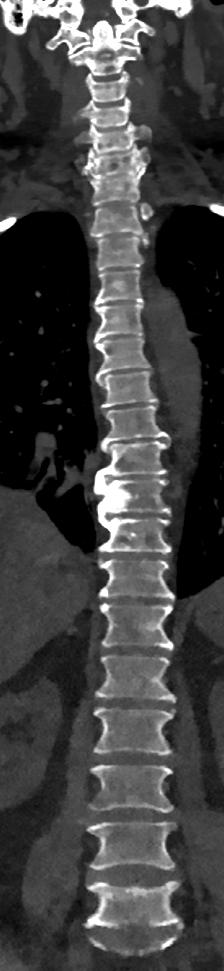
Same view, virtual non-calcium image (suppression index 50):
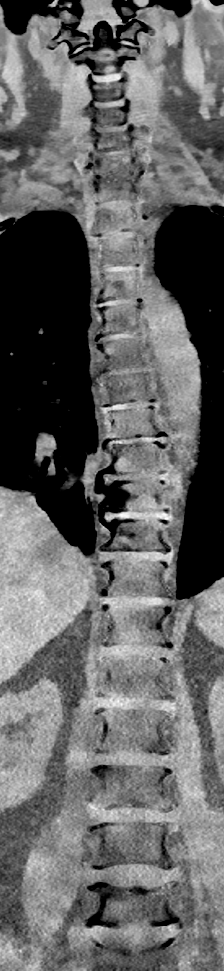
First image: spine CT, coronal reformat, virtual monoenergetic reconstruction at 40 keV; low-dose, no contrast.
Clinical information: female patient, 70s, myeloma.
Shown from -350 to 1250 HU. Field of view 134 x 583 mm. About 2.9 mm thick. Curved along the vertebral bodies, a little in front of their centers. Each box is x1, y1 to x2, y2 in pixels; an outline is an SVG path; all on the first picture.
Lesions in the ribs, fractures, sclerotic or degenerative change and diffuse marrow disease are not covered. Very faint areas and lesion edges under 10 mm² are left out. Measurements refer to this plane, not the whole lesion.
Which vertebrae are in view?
Vertebrae in view: C1 to L5.
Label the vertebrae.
C1: x1=46 y1=18 x2=154 y2=53; C2: x1=69 y1=21 x2=141 y2=75; C3: x1=85 y1=72 x2=128 y2=101; C4: x1=83 y1=99 x2=130 y2=127; C5: x1=75 y1=124 x2=151 y2=153; C6: x1=77 y1=147 x2=149 y2=178; C7: x1=92 y1=169 x2=144 y2=205; T1: x1=90 y1=206 x2=143 y2=236; T2: x1=96 y1=237 x2=143 y2=269; T3: x1=95 y1=270 x2=142 y2=303; T4: x1=95 y1=305 x2=142 y2=341; T5: x1=96 y1=339 x2=149 y2=377; T6: x1=97 y1=371 x2=156 y2=406; T7: x1=101 y1=407 x2=167 y2=446; T8: x1=95 y1=442 x2=165 y2=484; T9: x1=95 y1=480 x2=169 y2=517; T10: x1=99 y1=518 x2=170 y2=552; T11: x1=99 y1=560 x2=174 y2=598; T12: x1=100 y1=604 x2=172 y2=649; L1: x1=95 y1=656 x2=175 y2=701; L2: x1=94 y1=708 x2=172 y2=754; L3: x1=89 y1=766 x2=172 y2=811; L4: x1=87 y1=823 x2=175 y2=868; L5: x1=85 y1=882 x2=178 y2=926
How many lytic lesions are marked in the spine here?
Nine osteolytic lesions.
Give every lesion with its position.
Osteolytic lesion, 0.6 x 0.4 cm, at x1=105 y1=66 x2=113 y2=72.
Osteolytic lesion, 0.8 x 0.4 cm, at x1=107 y1=140 x2=118 y2=146.
Osteolytic lesion, 0.6 x 0.4 cm, at x1=109 y1=163 x2=118 y2=170.
Osteolytic lesion, 0.8 x 0.5 cm, at x1=126 y1=313 x2=136 y2=323.
Osteolytic lesion, 0.6 x 0.4 cm, at x1=106 y1=346 x2=112 y2=354.
Osteolytic lesion, 0.9 x 0.6 cm, at x1=135 y1=415 x2=145 y2=426.
Osteolytic lesion, 1.1 x 0.9 cm, at x1=116 y1=456 x2=134 y2=471.
Osteolytic lesion, 1.0 x 0.5 cm, at x1=116 y1=536 x2=131 y2=543.
Osteolytic lesion, 1.2 x 0.7 cm, at x1=145 y1=532 x2=156 y2=550.